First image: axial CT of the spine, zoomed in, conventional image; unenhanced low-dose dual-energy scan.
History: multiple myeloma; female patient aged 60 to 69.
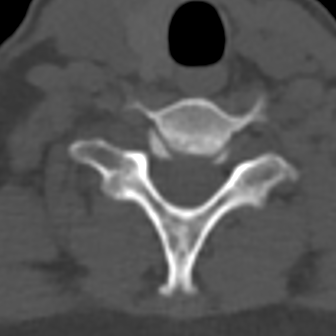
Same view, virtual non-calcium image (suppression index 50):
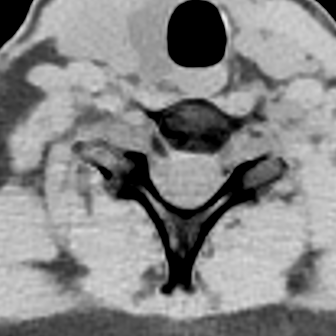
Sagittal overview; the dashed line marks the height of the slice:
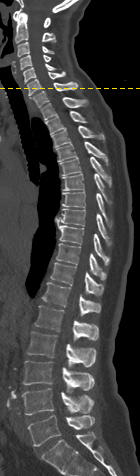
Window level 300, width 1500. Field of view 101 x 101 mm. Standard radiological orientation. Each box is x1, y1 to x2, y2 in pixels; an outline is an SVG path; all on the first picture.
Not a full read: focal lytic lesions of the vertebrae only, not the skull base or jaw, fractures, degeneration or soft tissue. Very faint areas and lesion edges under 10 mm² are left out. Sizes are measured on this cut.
The slice cuts parts of C6 and C7.
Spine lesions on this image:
No lytic lesion was outlined on this cut.